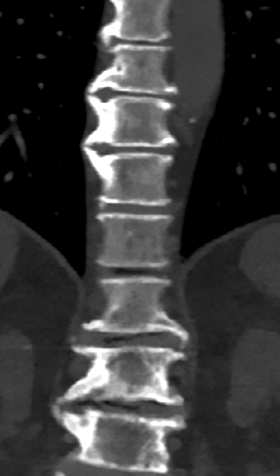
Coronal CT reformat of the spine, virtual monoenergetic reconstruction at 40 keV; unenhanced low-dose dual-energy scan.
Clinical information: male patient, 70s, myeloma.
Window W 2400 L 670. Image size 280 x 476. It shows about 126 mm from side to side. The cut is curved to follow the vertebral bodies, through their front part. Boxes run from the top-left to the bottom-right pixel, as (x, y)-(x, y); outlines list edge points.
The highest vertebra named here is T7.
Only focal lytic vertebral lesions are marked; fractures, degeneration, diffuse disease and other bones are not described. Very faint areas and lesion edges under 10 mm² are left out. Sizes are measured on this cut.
Levels shown: T7 to L2.
Lesions:
10 by 3 mm osteolytic lesion, at (119, 426)-(139, 436).
In all, one osteolytic lesion on this image.